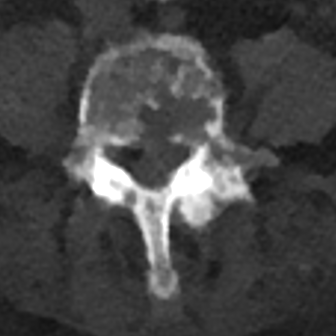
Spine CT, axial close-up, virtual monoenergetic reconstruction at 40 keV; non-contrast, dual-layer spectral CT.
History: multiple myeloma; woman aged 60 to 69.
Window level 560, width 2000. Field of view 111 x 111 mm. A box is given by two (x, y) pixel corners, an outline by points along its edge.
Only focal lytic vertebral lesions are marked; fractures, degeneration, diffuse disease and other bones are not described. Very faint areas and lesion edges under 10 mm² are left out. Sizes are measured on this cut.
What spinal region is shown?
Region: lumbar spine.
Vertebra: (63, 36)-(274, 296).
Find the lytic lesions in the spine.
- Focal lytic lesion, 26 x 19 mm, seen as 2 separate areas, of which the first was measured, outline (158, 81) (164, 81) (168, 85) (168, 93) (176, 98) (206, 99) (215, 114) (198, 129) (206, 138) (194, 138) (190, 133) (173, 133) (163, 139) (143, 138) (145, 123) (137, 117) (144, 104) (152, 110) (160, 105) (154, 98) (157, 91) (151, 86) and outline (147, 48) (167, 51) (176, 57) (180, 62) (176, 71) (170, 73) (161, 56) (151, 62) (144, 62) (139, 54).